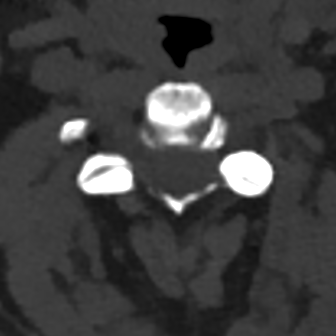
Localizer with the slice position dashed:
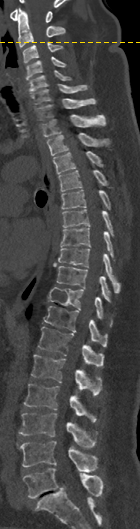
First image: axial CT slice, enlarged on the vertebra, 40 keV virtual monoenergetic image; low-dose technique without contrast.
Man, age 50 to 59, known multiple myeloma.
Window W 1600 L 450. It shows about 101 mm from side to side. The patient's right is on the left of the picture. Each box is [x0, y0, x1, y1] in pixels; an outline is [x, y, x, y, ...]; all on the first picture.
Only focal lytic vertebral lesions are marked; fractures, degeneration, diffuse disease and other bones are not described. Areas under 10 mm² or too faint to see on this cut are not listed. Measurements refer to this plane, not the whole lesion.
Levels in the slice: C2 and C3.
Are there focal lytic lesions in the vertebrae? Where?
No focal lytic lesion is marked on this image.